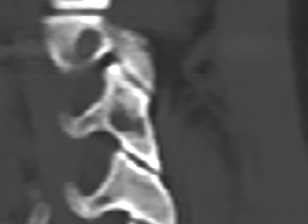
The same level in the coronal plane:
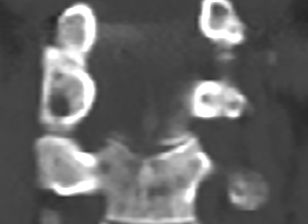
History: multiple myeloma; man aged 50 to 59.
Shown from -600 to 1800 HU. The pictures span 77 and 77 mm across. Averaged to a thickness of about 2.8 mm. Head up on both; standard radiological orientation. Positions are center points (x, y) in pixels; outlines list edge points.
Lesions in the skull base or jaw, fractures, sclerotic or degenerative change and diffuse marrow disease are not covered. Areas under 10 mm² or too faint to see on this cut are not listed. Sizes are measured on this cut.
Two enlarged CT reformats of a vertebra, sagittal then coronal, virtual monoenergetic reconstruction at 40 keV; low-dose, no contrast.
Cervical spine.
Centered on C3. Neighbors in view: C1, C2 and C4.
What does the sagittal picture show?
0.9 x 0.5 cm focal osteolytic lesion, at center (127, 120).
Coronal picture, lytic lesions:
0.6 x 0.5 cm focal osteolytic lesion, at center (58, 104).
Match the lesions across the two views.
Sagittal center (127, 120) matches coronal center (58, 104); AP 8 mm, transverse 5 mm, craniocaudal 6 mm.